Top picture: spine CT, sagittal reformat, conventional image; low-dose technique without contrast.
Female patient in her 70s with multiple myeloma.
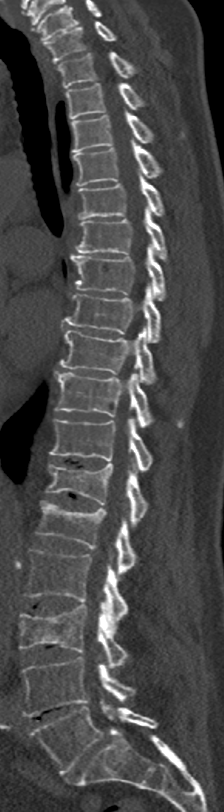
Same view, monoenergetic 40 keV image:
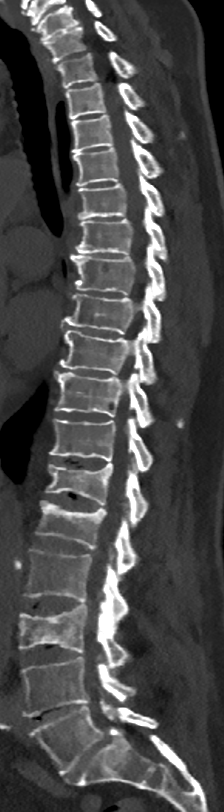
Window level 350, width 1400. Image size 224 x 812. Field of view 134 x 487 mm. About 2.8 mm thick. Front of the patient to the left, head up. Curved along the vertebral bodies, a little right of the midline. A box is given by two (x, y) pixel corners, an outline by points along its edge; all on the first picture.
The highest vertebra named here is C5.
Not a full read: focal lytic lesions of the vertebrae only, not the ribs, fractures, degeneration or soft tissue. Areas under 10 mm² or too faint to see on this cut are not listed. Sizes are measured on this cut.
Vertebrae in view: C5 to L5.
Levels:
C5: (23, 0)-(65, 24)
C6: (34, 0)-(101, 41)
C7: (43, 21)-(115, 61)
T1: (57, 52)-(135, 88)
T2: (66, 83)-(141, 118)
T3: (72, 113)-(152, 152)
T4: (74, 142)-(159, 184)
T5: (79, 175)-(162, 218)
T6: (77, 208)-(166, 259)
T7: (71, 248)-(166, 299)
T8: (63, 285)-(159, 342)
T9: (60, 328)-(155, 383)
T10: (55, 372)-(152, 427)
T11: (49, 418)-(152, 471)
T12: (46, 463)-(147, 525)
L1: (35, 501)-(136, 573)
L2: (25, 549)-(127, 624)
L3: (20, 604)-(127, 667)
L4: (22, 658)-(134, 715)
L5: (31, 706)-(156, 773)
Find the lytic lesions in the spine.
Focal lytic lesion, 13 x 6 mm, at (88, 225)-(98, 245); about 70 HU inside. 13 x 7 mm focal lytic lesion, at (85, 261)-(96, 282); about 60 HU inside. Focal lytic lesion, 9 x 5 mm, at (72, 352)-(80, 365). Focal lytic lesion, 8 x 5 mm, at (74, 338)-(84, 347). 6 x 4 mm focal lytic lesion, at (66, 383)-(72, 389). Focal lytic lesion, 5 x 3 mm, at (109, 402)-(113, 409). Focal lytic lesion, 7 x 2 mm, at (26, 633)-(29, 644). Focal lytic lesion, 4 x 3 mm, at (43, 738)-(49, 743).
In all, eight focal lytic lesions on this image.